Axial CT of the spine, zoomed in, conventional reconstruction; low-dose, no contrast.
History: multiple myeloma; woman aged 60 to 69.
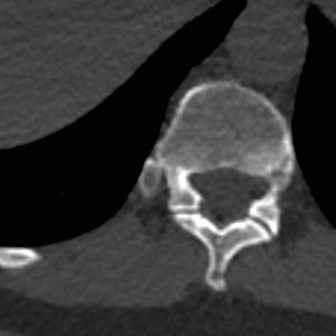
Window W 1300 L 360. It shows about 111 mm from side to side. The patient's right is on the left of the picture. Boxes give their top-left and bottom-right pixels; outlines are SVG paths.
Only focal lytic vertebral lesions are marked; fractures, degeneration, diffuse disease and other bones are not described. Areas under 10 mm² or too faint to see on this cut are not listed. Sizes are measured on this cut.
Region: thoracic spine.
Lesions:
No lytic lesion was outlined on this cut.